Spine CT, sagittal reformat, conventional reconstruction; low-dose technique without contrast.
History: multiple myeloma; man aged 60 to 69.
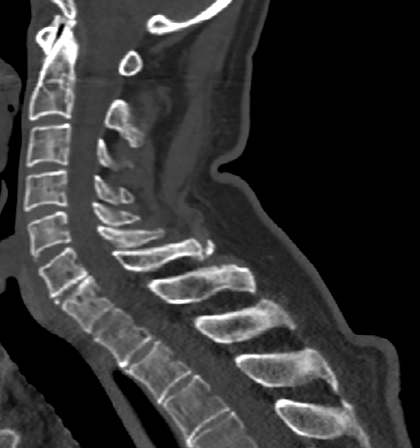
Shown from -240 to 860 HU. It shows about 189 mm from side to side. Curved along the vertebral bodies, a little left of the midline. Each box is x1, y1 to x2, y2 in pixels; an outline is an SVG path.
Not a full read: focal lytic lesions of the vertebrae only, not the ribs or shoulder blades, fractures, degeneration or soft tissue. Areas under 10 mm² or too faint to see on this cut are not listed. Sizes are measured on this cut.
Vertebrae in view: C1 to T4.
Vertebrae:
C1: x1=36 y1=14 x2=142 y2=75
C2: x1=28 y1=21 x2=140 y2=146
C3: x1=26 y1=124 x2=113 y2=166
C4: x1=23 y1=170 x2=133 y2=210
C5: x1=28 y1=202 x2=139 y2=256
C6: x1=39 y1=225 x2=164 y2=297
C7: x1=56 y1=238 x2=213 y2=332
T1: x1=94 y1=264 x2=255 y2=367
T2: x1=127 y1=301 x2=294 y2=402
T3: x1=164 y1=348 x2=337 y2=442
T4: x1=188 y1=400 x2=370 y2=447
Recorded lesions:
| Finding | Size | Location |
|---|---|---|
| focal osteolytic lesion | 9 x 6 mm | in 2 parts (size of the first), x1=45 y1=74 x2=57 y2=90 and x1=56 y1=93 x2=66 y2=110 |
| focal osteolytic lesion | 8 x 5 mm | x1=104 y1=324 x2=118 y2=337 |
| focal osteolytic lesion | 5 x 3 mm | x1=165 y1=368 x2=174 y2=377 |
| focal osteolytic lesion | 11 x 7 mm, about 90 HU inside | x1=195 y1=384 x2=216 y2=404 |